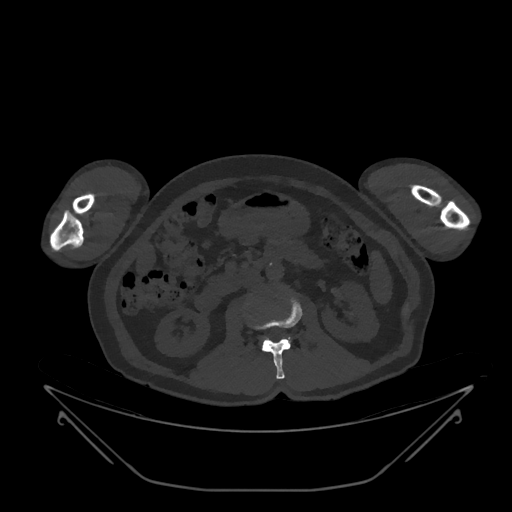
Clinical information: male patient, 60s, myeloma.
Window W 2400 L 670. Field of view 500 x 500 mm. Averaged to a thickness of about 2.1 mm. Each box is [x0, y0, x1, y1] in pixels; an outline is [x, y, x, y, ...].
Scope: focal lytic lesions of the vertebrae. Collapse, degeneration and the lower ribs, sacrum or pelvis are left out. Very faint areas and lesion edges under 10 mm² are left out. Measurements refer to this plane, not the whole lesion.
Transverse CT image of the body, virtual monoenergetic reconstruction at 40 keV; non-contrast, dual-layer spectral CT.
The slice lies in the lumbar spine.
Vertebra: [262, 303, 301, 378].
Spine lesions on this image:
No lytic lesion was outlined on this cut.